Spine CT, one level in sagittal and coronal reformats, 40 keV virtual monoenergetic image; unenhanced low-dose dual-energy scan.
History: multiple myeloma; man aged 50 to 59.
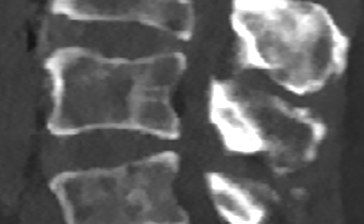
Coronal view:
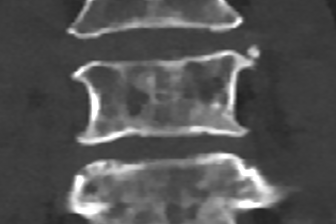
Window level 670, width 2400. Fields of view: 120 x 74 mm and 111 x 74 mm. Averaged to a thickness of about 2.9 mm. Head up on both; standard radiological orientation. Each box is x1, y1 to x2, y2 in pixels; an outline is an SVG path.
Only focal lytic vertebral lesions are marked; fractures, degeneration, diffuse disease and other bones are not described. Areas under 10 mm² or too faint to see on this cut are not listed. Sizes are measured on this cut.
The pictures show the lumbar spine.
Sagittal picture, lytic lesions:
Lytic lesion, partly visible, outline M90 0L139 1L129 5L127 9L121 8L127 5L120 3L116 12L112 13L108 5L98 8L95 3L88 2Z.
Lytic lesion, 2.6 x 1.4 cm, seen as 3 separate areas, of which the first was measured, outline M114 69L125 73L133 81L122 109L115 106H103L97 110L90 106L79 108V115L87 122L84 124H74L68 115L62 114L66 85L71 84L84 91L89 89L105 91L108 89L105 78L110 76L112 74L110 71Z, x1=137 y1=58 x2=179 y2=98 and x1=140 y1=103 x2=168 y2=128.
Lytic lesion, 1.3 x 0.7 cm, seen as 2 separate areas, of which the first was measured, outline M74 181L81 184L79 204L91 205L95 211L84 220H79L74 216V206L65 189L66 184Z and x1=97 y1=178 x2=114 y2=192.
Lytic lesion, partly visible, outline M157 164L169 167L173 173V180L165 185L167 189L157 191L158 201L166 198H173L176 201L177 216L173 223H169L168 217L155 215L156 207L145 190L151 181L144 177L141 171Z.
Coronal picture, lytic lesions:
- Lytic lesion, partly visible, seen as 2 separate areas, x1=84 y1=0 x2=144 y2=27 and x1=164 y1=0 x2=207 y2=16.
- Lytic lesion, 2.0 x 1.5 cm, seen as 6 separate areas, of which the first was measured, outline M226 57L232 58L229 75L221 78L224 83L222 89L226 94V103L222 102V95L217 92L209 101H201L197 93L190 98L184 96L185 86L193 82V73L186 67L188 63H198L203 67L207 77H214L222 67L219 62Z, x1=89 y1=66 x2=118 y2=109, x1=153 y1=108 x2=189 y2=127, x1=121 y1=87 x2=149 y2=114, x1=154 y1=66 x2=170 y2=89 and x1=127 y1=66 x2=146 y2=77.
- Lytic lesion, 0.7 x 0.4 cm, at x1=108 y1=203 x2=126 y2=217.
- Lytic lesion, partly visible, seen as 2 separate areas, outline M192 167L203 173L195 182L198 189L210 188L211 183L219 181H223V188L213 189L203 198L191 196L182 186L180 207L186 212L191 205H197L195 216L185 218L180 223H170L166 210L168 201L148 192L151 188L159 190L167 182L164 179H156L151 173L159 172L167 179L171 168L185 170Z and x1=136 y1=212 x2=148 y2=223.